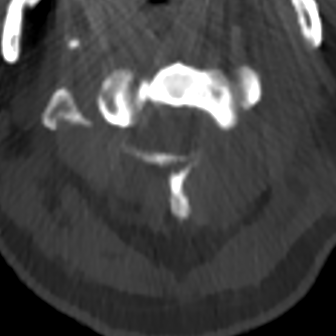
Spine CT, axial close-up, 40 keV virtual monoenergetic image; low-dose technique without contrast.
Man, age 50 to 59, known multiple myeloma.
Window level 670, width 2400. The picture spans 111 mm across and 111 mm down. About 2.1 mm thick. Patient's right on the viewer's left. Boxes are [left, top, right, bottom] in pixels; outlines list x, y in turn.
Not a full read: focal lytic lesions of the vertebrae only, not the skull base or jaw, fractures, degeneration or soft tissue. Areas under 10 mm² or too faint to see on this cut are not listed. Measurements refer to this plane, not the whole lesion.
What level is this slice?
The slice cuts parts of C1 and C2.
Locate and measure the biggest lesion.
No lytic lesion is recorded on this cut.